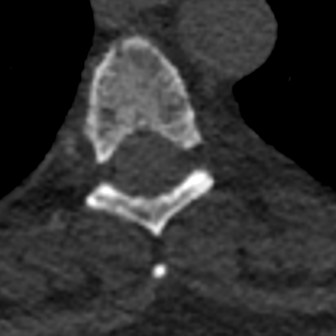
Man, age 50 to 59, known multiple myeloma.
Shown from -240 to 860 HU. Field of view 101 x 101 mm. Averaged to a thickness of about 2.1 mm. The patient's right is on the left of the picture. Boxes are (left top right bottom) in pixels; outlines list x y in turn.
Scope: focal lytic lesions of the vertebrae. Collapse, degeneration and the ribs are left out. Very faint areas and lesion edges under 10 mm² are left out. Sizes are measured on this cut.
Transverse CT image centered on the spine, standard (polyenergetic) image; low-dose, no contrast.
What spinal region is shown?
The slice lies in the thoracic spine.
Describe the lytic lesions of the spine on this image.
5 x 4 mm lytic lesion, at (103 108 115 123).
6 x 4 mm lytic lesion, at (161 105 179 120).